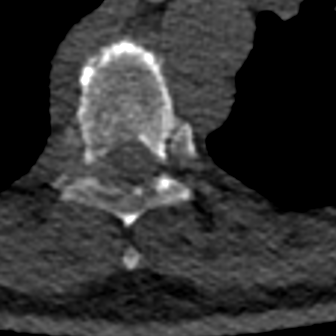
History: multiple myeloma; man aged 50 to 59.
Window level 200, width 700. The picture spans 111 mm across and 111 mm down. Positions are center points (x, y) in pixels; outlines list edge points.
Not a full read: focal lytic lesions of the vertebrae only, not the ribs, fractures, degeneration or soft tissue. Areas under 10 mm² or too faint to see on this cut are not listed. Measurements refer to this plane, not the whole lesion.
Spine CT, axial close-up, conventional image; non-contrast, dual-layer spectral CT.
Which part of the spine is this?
Thoracic spine.
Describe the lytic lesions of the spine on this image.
No focal lytic lesion is marked on this image.